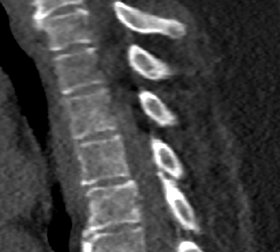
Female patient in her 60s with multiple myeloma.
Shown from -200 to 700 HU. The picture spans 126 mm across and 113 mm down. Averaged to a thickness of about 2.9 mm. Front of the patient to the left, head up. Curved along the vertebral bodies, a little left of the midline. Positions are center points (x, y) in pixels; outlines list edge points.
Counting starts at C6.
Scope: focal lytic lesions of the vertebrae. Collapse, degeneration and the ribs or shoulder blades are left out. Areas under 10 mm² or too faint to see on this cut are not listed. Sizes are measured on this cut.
Sagittal reconstruction of a spine CT, standard (polyenergetic) image; low-dose, no contrast.
Vertebrae in view: C6 to T5.
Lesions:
Focal osteolytic lesion, 8 by 5 mm, at center (79, 23).